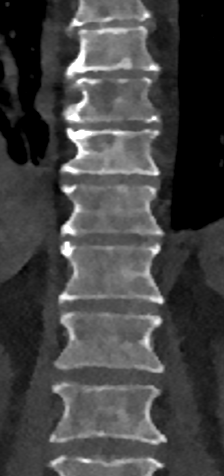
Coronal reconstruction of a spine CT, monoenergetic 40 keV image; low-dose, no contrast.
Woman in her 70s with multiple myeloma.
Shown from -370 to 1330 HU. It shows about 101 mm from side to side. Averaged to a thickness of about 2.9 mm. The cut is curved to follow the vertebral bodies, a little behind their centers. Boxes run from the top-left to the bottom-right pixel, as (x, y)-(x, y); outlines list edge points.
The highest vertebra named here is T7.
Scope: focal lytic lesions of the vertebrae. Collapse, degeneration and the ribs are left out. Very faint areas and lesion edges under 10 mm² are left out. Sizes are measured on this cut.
Vertebrae in view: T7 to L3.
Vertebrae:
T7: (72, 0)-(149, 25)
T8: (67, 26)-(157, 74)
T9: (63, 78)-(159, 121)
T10: (61, 129)-(157, 174)
T11: (61, 186)-(162, 233)
T12: (59, 242)-(162, 302)
L1: (54, 313)-(162, 371)
L2: (50, 383)-(164, 442)
L3: (52, 457)-(162, 475)
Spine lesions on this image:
- 0.6 x 0.4 cm lytic lesion, at (98, 6)-(108, 16).
- 1.0 x 0.4 cm lytic lesion, at (87, 48)-(106, 59).
- 1.5 x 1.2 cm lytic lesion, at (89, 79)-(117, 112).
- 1.1 x 0.7 cm lytic lesion, at (126, 134)-(148, 150).
- 0.7 x 0.5 cm lytic lesion, at (91, 196)-(102, 209).
- 0.6 x 0.3 cm lytic lesion, at (72, 414)-(79, 427).